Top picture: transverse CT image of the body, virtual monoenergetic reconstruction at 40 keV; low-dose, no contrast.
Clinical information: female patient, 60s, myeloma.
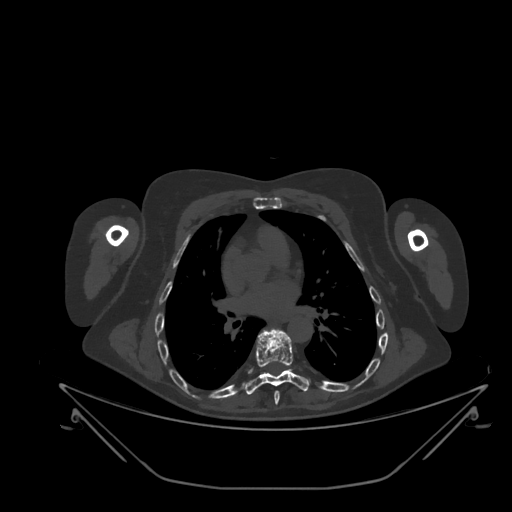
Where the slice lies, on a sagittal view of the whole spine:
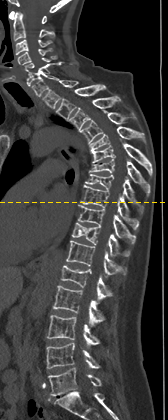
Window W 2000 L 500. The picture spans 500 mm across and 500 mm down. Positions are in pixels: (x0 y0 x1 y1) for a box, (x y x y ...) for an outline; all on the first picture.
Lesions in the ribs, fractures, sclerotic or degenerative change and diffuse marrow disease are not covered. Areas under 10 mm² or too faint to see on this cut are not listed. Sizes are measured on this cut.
The slice cuts parts of T8 and T9.
Vertebra: (245 330 308 394).
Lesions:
[{"label": "focal osteolytic lesion", "size": "17 x 11 mm", "location": "in 4 parts (size of the first), (279 343 290 358), (259 351 263 359), (262 336 270 344) and (267 351 271 357)"}]